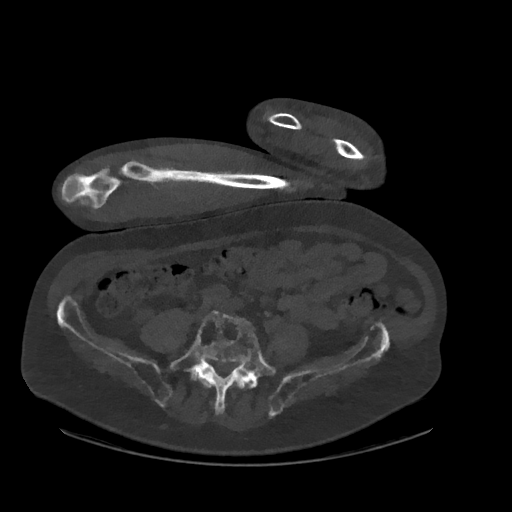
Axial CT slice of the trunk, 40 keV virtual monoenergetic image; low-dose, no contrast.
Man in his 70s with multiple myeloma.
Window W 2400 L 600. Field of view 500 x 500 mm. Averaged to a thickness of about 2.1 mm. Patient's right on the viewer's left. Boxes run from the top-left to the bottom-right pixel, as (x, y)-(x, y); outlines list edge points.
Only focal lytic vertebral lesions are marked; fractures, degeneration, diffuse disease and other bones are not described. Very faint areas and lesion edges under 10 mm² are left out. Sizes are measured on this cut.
The slice lies in the lumbar spine.
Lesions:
Lytic lesion, 18 x 10 mm, at (179, 357)-(196, 367).
Lytic lesion, 39 x 23 mm, outline (225, 320) (227, 320) (228, 323) (236, 325) (234, 328) (237, 330) (235, 339) (228, 339) (223, 335) (223, 331) (219, 329) (216, 332) (216, 339) (212, 340) (209, 344) (203, 345) (201, 343) (201, 334) (203, 327) (206, 325) (207, 321) (214, 322) (215, 326) (217, 328) (220, 328) (221, 324).
Lytic lesion, 6 x 4 mm, at (216, 354)-(220, 358).
Lytic lesion, 9 x 6 mm, at (224, 350)-(229, 358).
Lytic lesion, 16 x 11 mm, at (238, 334)-(253, 347).